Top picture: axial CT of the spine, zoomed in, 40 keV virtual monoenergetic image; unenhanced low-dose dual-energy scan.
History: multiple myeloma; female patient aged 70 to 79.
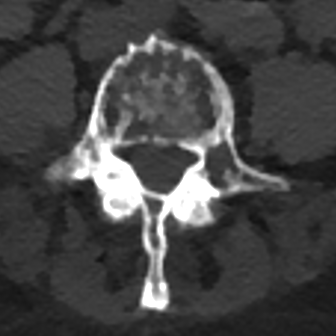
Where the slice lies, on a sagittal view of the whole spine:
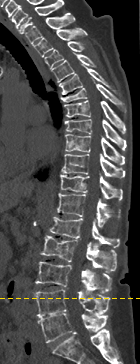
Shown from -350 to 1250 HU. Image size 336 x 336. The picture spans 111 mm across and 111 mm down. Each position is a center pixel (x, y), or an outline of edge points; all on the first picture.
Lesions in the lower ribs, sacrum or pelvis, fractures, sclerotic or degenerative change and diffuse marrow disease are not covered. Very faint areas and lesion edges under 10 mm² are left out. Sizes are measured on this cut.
The slice cuts parts of L3 and L4.
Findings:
36 mm osteolytic lesion, in 4 parts (size of the first), outline (159, 49) (164, 55) (178, 52) (185, 61) (194, 59) (200, 65) (212, 86) (207, 92) (215, 119) (211, 128) (199, 130) (201, 118) (195, 111) (197, 94) (187, 89) (187, 75) (179, 72) (174, 78) (166, 74) (169, 67) (167, 61) (162, 65) (157, 78) (150, 78) (146, 70) (129, 77) (122, 74) (122, 70) (136, 53) (152, 55), center (144, 125), center (112, 109) and center (168, 95). 4 mm osteolytic lesion, at center (153, 205). 15 mm osteolytic lesion, at center (220, 165).
In all, three osteolytic lesions on this image. The largest measures 36 mm.